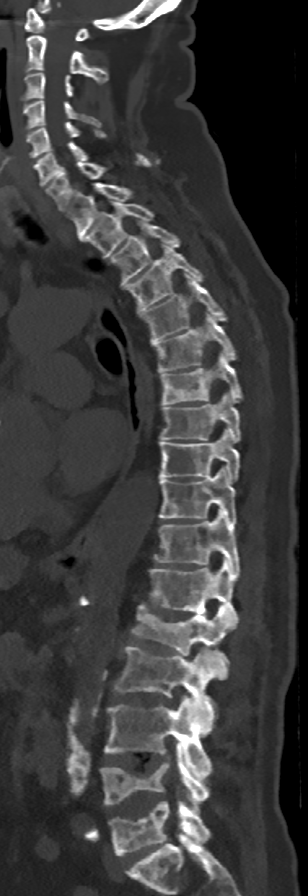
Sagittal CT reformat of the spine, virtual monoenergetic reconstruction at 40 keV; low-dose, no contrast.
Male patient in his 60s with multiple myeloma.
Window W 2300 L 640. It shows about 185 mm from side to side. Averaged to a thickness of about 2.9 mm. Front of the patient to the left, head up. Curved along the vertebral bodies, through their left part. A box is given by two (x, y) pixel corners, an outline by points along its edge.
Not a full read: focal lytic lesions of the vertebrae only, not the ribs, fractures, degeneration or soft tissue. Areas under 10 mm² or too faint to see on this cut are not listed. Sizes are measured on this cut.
Levels shown: C1 to L5.
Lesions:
Osteolytic lesion, 6 x 2 mm, at (43, 167)-(47, 175). 5 x 3 mm osteolytic lesion, in 2 parts (size of the first), (73, 204)-(80, 208) and (75, 212)-(81, 217). 12 x 4 mm osteolytic lesion, at (96, 232)-(109, 249). Osteolytic lesion, 8 x 4 mm, at (129, 258)-(138, 267). Osteolytic lesion, 12 x 11 mm, at (135, 281)-(152, 299). 6 x 3 mm osteolytic lesion, at (162, 319)-(168, 327). Osteolytic lesion, 14 x 11 mm, at (169, 413)-(186, 433). Osteolytic lesion, 20 x 15 mm, at (166, 447)-(191, 472). 9 x 4 mm osteolytic lesion, at (186, 485)-(192, 499). 6 x 4 mm osteolytic lesion, at (199, 527)-(206, 535). 8 x 4 mm osteolytic lesion, at (189, 625)-(197, 637). Osteolytic lesion, 32 x 17 mm, outline (121, 708) (129, 708) (134, 711) (150, 709) (154, 713) (151, 724) (160, 724) (160, 717) (167, 724) (167, 729) (147, 735) (142, 733) (134, 735) (128, 731) (120, 734) (116, 723) (116, 713). 5 x 4 mm osteolytic lesion, at (117, 775)-(123, 782). 14 x 9 mm osteolytic lesion, at (119, 823)-(139, 837).
Total: 14 osteolytic lesions. Largest: 32 x 17 mm.